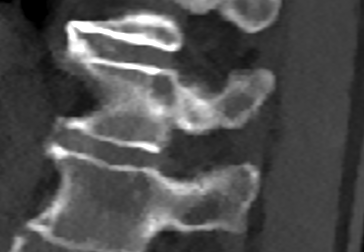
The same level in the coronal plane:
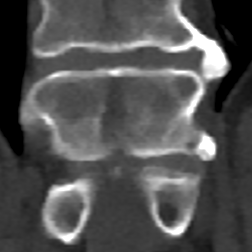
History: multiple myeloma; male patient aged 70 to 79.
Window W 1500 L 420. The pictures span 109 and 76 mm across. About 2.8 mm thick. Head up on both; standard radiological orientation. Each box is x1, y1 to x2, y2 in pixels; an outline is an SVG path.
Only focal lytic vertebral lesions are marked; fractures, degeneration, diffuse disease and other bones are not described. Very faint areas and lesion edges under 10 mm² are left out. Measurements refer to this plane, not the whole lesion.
Spine CT, one level in sagittal and coronal reformats, 40 keV virtual monoenergetic image; non-contrast, dual-layer spectral CT.
Region: thoracic and lumbar spine.
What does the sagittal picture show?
- Focal osteolytic lesion, 6 mm, at x1=152 y1=77 x2=171 y2=94.
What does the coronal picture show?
Focal osteolytic lesion, 6 mm, at x1=159 y1=205 x2=176 y2=222.